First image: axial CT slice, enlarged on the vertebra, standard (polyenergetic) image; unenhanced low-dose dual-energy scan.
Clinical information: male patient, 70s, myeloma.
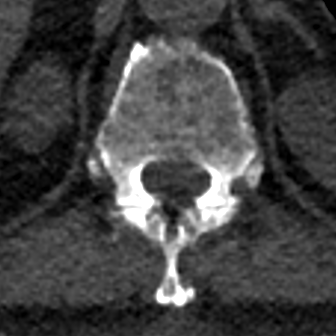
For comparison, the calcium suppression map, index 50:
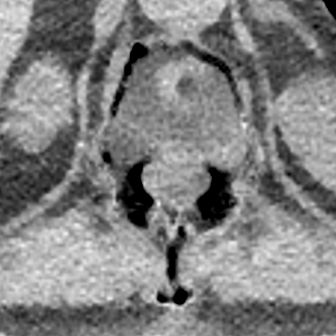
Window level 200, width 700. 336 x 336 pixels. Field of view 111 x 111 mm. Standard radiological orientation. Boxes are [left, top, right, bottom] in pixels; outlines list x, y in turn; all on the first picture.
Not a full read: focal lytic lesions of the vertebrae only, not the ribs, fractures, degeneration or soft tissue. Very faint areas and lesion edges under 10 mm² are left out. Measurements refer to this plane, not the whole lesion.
Region: thoracic spine.
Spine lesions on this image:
- Lytic lesion, 19 x 12 mm, outline [191, 57, 206, 64, 212, 73, 200, 77, 183, 74, 174, 85, 174, 94, 177, 99, 170, 103, 157, 90, 159, 81, 155, 73, 173, 61, 178, 62, 180, 67, 185, 69, 187, 59].